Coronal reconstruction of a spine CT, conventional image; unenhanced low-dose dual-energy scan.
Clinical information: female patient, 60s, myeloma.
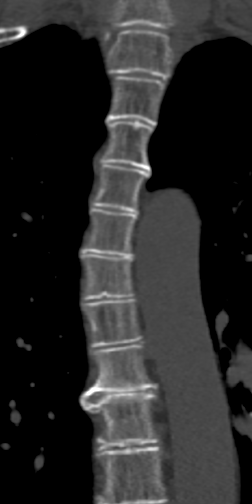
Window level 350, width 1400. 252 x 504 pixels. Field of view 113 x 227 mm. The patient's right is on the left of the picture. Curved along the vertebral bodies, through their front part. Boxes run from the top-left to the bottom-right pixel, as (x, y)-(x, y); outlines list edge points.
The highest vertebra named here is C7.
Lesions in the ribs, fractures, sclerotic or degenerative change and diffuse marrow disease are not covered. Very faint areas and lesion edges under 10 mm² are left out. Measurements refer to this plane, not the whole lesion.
Levels shown: C7 to T10.
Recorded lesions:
| Label | Size on this cut | Position |
|---|---|---|
| osteolytic lesion | 8 by 4 mm | (155, 38)-(163, 56) |
| osteolytic lesion | 14 by 8 mm | (132, 84)-(149, 112) |
| osteolytic lesion | 10 by 6 mm | (126, 127)-(138, 149) |
| osteolytic lesion | 15 by 9 mm | (102, 172)-(124, 199) |
| osteolytic lesion | 15 by 5 mm | seen as 2 separate areas, of which the first was measured, (97, 307)-(109, 340) and (110, 313)-(116, 325) |
| osteolytic lesion | 14 by 6 mm | (117, 458)-(129, 487) |